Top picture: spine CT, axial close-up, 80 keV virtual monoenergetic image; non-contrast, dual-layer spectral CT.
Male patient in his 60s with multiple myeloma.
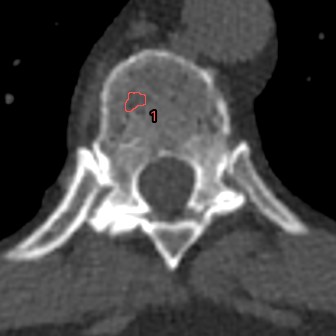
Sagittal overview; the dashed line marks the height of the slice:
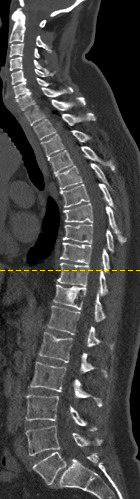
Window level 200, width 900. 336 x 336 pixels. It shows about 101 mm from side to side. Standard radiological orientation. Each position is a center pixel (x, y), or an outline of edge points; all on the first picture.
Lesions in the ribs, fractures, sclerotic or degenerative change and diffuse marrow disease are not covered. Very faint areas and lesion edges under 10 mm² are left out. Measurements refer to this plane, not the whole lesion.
The slice cuts parts of T9 and T10.
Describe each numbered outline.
1. 7 mm lytic lesion, at center (135, 101).